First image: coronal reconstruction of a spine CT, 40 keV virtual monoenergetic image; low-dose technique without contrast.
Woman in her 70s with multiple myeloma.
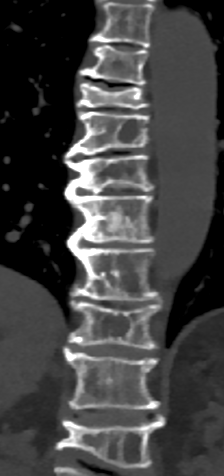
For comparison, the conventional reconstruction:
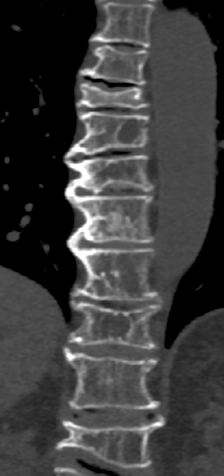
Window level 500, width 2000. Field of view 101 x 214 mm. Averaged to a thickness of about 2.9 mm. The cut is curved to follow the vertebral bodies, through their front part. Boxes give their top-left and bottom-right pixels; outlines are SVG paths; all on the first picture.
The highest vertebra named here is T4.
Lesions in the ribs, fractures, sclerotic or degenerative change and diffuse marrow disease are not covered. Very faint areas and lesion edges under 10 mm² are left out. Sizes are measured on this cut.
The image shows T4 to L2.
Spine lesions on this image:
[{"label": "lytic lesion", "size": "12 x 5 mm", "location": "seen as 3 separate areas, of which the first was measured, x1=117 y1=10 x2=128 y2=34, x1=135 y1=10 x2=144 y2=23 and x1=133 y1=27 x2=144 y2=37"},
{"label": "lytic lesion", "size": "5 x 3 mm", "location": "x1=113 y1=61 x2=123 y2=68"},
{"label": "lytic lesion", "size": "13 x 8 mm", "location": "seen as 2 separate areas, of which the first was measured, outline M126 120L141 121L142 126L138 134L131 141L122 142L118 138V135Z and x1=106 y1=120 x2=116 y2=130"},
{"label": "lytic lesion", "size": "18 x 7 mm", "location": "outline M131 161H133V165L136 169L131 175L124 171L119 178L107 176L103 180L98 176V173L110 164L122 163L126 165Z"},
{"label": "lytic lesion", "size": "20 x 9 mm", "location": "seen as 3 separate areas, of which the first was measured, outline M120 254H127V257L133 264V269L139 277L138 284L140 286V293L130 292L120 284L121 279L128 273L127 270L115 265L117 257Z, x1=95 y1=256 x2=114 y2=281 and x1=94 y1=280 x2=105 y2=293"},
{"label": "lytic lesion", "size": "21 x 11 mm", "location": "outline M96 313H105L113 316H129L135 314L136 318L129 322V327L123 335H107L102 337L95 336L93 333L96 322Z"},
{"label": "lytic lesion", "size": "12 x 6 mm", "location": "x1=85 y1=369 x2=98 y2=395"},
{"label": "lytic lesion", "size": "10 x 6 mm", "location": "x1=82 y1=434 x2=104 y2=447"},
{"label": "lytic lesion", "size": "14 x 8 mm", "location": "seen as 2 separate areas, of which the first was measured, outline M128 433L140 437V459L137 462H127L124 459V441Z and x1=108 y1=439 x2=118 y2=459"}]